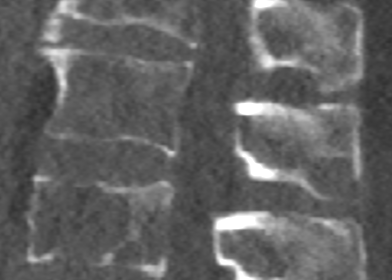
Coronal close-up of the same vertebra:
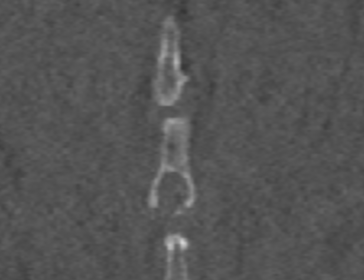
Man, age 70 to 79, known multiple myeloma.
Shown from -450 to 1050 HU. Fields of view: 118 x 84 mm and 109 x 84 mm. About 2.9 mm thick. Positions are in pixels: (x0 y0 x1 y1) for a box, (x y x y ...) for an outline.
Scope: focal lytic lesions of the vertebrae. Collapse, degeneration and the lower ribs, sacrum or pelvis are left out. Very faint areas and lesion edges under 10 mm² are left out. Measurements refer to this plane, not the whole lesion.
Sagittal and coronal CT close-ups of one vertebra, conventional reconstruction; low-dose technique without contrast.
The pictures show the thoracic and lumbar spine.
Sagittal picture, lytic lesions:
- Osteolytic lesion, partly visible, at (128 0 157 10).
- Osteolytic lesion, 1.3 x 1.0 cm, at (311 157 352 190); about 60 HU inside.
- Osteolytic lesion, 4.1 x 2.2 cm, outline (65 183 93 185 125 198 129 241 141 241 142 226 153 213 163 236 160 255 149 260 144 252 119 262 115 246 81 258 60 246 39 250 34 215 41 203 41 188 50 192); about 30 HU inside.
- Osteolytic lesion, 0.7 x 0.4 cm, at (262 247 280 265).
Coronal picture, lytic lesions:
Osteolytic lesion, 1.0 x 0.8 cm, at (158 172 183 205); about 50 HU inside.
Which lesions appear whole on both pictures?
The lesion at (311 157 352 190) (sagittal) is the one at (158 172 183 205) (coronal): 12 mm front to back, 8 mm side to side, 10 mm tall.